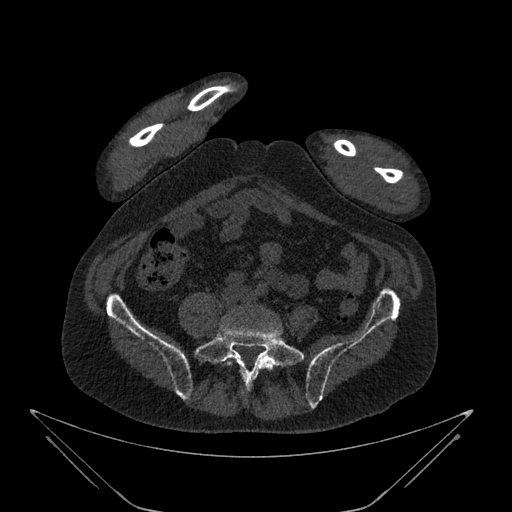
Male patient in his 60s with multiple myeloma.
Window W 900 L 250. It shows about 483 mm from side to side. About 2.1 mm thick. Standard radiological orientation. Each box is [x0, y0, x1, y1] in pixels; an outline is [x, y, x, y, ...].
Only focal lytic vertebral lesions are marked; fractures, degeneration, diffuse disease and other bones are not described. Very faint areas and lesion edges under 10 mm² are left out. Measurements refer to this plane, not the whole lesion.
Axial CT slice of the trunk, conventional reconstruction; low-dose technique without contrast.
Lumbar spine.
Recorded lesions:
No lytic lesion is recorded on this cut.